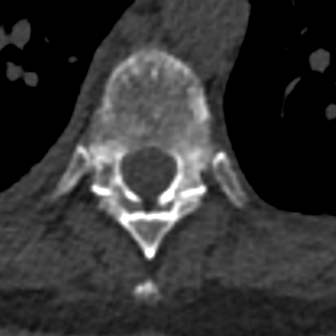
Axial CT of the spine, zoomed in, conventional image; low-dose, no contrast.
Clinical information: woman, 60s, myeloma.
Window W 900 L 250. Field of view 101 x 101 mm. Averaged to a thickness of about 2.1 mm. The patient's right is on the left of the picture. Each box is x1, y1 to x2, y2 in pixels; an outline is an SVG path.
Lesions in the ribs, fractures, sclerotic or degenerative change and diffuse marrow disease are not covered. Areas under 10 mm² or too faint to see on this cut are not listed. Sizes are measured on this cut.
Thoracic spine.
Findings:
No lytic lesion is recorded on this cut.